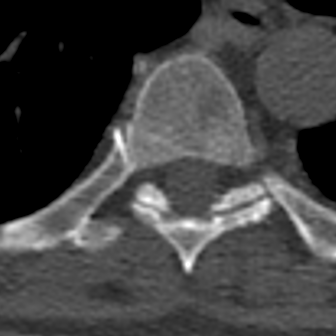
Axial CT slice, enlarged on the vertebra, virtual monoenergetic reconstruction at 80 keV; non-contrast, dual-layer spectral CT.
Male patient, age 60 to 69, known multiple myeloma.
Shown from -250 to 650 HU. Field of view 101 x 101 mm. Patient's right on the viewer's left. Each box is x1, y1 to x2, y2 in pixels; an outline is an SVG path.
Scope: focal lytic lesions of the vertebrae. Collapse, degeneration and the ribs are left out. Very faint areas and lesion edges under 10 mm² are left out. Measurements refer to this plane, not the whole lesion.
The slice lies in the thoracic spine.
The slice cuts parts of T6 and T7.
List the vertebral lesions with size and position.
12 by 10 mm osteolytic lesion, at x1=198 y1=87 x2=233 y2=119.
Total: one osteolytic lesion.